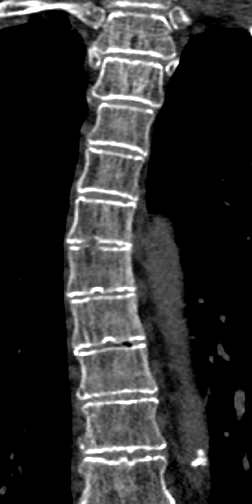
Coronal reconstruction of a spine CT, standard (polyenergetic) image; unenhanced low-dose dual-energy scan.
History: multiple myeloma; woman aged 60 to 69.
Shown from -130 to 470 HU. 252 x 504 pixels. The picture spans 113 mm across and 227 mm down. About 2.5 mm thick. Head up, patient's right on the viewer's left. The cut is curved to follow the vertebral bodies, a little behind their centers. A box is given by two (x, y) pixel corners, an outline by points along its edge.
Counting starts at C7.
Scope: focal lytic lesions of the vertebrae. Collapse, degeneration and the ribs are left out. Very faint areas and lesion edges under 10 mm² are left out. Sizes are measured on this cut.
Levels shown: C7 to T10.
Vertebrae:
C7: (104, 0)-(174, 7); T1: (95, 11)-(174, 57); T2: (92, 57)-(163, 106); T3: (87, 104)-(152, 151); T4: (76, 149)-(141, 198); T5: (67, 198)-(135, 246); T6: (67, 247)-(135, 294); T7: (72, 293)-(143, 348); T8: (76, 345)-(158, 398); T9: (80, 399)-(163, 453); T10: (78, 457)-(174, 503)
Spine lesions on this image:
14 by 4 mm focal osteolytic lesion, at (87, 155)-(99, 185).
6 by 3 mm focal osteolytic lesion, at (84, 250)-(91, 263).
Partly shown focal osteolytic lesion, at (134, 462)-(149, 503).